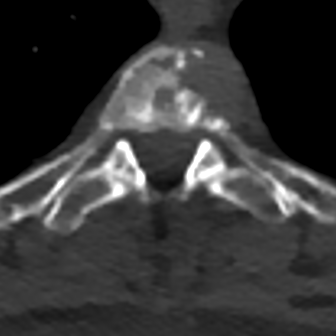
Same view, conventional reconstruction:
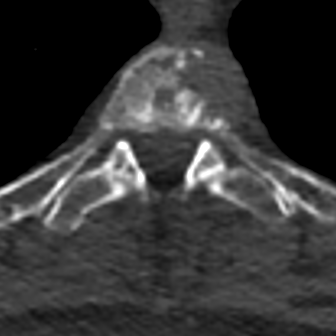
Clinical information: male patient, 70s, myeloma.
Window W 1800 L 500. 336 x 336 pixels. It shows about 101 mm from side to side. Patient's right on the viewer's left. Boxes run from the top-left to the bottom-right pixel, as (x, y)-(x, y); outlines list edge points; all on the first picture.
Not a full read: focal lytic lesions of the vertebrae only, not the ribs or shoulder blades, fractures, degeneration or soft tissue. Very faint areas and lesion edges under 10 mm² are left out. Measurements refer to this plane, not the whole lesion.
First image: spine CT, axial close-up, virtual monoenergetic reconstruction at 40 keV; low-dose, no contrast.
The slice lies in the thoracic spine.
Levels in the slice: T2 and T3.
Lesions:
Lytic lesion, 0.6 x 0.3 cm, at (154, 57)-(173, 68). 1.2 x 0.8 cm lytic lesion, in 3 parts (size of the first), (181, 55)-(206, 94), (155, 90)-(173, 105) and (207, 100)-(216, 115).
Total: two lytic lesions. Largest: 1.2 x 0.8 cm.